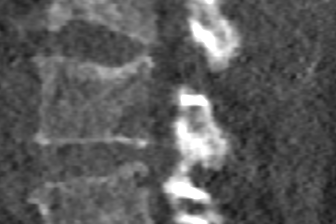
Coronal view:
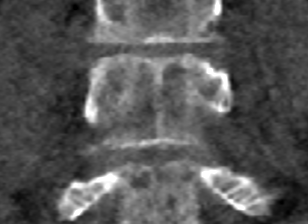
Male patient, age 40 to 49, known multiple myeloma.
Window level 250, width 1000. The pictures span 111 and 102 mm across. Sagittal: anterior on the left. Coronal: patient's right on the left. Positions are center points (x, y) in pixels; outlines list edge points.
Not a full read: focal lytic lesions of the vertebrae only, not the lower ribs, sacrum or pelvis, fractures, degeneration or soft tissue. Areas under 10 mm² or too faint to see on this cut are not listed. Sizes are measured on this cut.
Two enlarged CT reformats of a vertebra, sagittal then coronal, conventional image; low-dose, no contrast.
Lumbar spine.
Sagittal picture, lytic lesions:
Focal osteolytic lesion, 11 mm, at center (61, 83).
Focal osteolytic lesion, 12 mm, at center (131, 117); about 50 HU inside.
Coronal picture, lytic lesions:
- Focal osteolytic lesion, partly visible, at center (114, 10).
- Focal osteolytic lesion, 7 mm, at center (144, 113).
- Focal osteolytic lesion, 8 mm, at center (172, 73).
- Focal osteolytic lesion, 5 mm, at center (207, 92).
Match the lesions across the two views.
The lesion at center (131, 117) (sagittal) is the one at center (144, 113) (coronal): 9 mm front to back, 6 mm side to side, 10 mm tall.